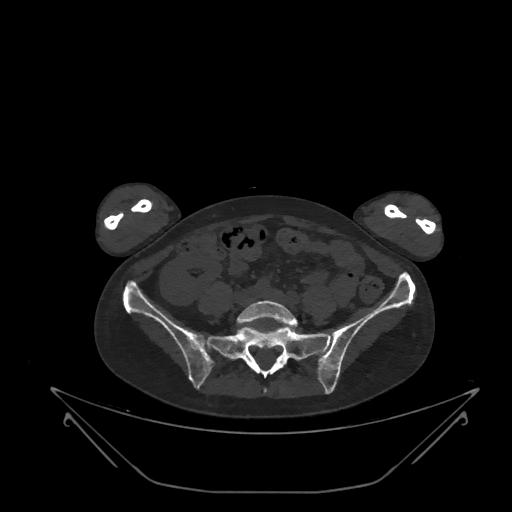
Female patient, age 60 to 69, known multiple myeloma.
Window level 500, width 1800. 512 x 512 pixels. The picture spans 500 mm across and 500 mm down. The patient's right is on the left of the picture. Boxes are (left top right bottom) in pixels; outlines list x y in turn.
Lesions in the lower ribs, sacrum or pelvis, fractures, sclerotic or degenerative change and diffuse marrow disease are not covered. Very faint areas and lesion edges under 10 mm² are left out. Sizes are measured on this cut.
CT, axial slice, full field of view, monoenergetic 40 keV image; low-dose technique without contrast.
The slice lies in the lumbar spine.
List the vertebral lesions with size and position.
No lytic lesion is recorded on this cut.